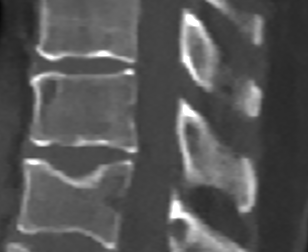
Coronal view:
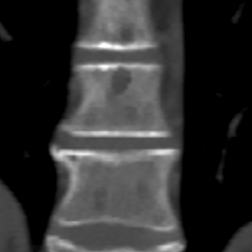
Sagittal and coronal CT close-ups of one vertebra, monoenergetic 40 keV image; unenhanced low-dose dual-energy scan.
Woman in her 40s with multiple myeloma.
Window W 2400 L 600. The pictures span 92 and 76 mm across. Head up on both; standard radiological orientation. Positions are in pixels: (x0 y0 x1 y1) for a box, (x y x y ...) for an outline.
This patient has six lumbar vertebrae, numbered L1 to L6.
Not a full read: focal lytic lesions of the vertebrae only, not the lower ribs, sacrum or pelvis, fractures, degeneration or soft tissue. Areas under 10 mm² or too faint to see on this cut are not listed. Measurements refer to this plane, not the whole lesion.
The pictures show the thoracic and lumbar spine.
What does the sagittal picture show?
Osteolytic lesion, 8 x 4 mm, at (43 80 55 106).
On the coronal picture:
Osteolytic lesion, 4 x 4 mm, at (121 27 133 40). 11 x 6 mm osteolytic lesion, in 2 parts (size of the first), (108 69 130 102) and (125 105 137 119). 6 x 3 mm osteolytic lesion, at (95 191 104 210).